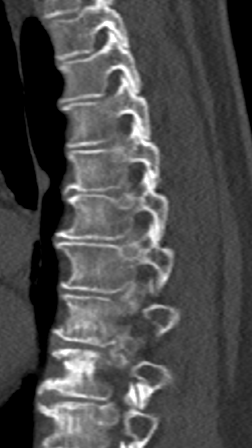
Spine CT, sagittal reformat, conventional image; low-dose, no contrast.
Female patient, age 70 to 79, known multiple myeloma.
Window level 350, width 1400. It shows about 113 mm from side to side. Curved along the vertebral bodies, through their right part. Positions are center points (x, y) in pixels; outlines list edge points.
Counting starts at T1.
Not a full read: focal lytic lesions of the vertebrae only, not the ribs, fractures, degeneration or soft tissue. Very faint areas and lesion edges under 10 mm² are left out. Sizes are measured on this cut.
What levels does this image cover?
Vertebrae in view: T1 to T10.
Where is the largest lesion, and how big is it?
Osteolytic lesion, 8 x 3 mm, at center (89, 229).
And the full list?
- Osteolytic lesion, 5 x 3 mm, at center (69, 43).
- Osteolytic lesion, 8 x 3 mm, at center (89, 229).